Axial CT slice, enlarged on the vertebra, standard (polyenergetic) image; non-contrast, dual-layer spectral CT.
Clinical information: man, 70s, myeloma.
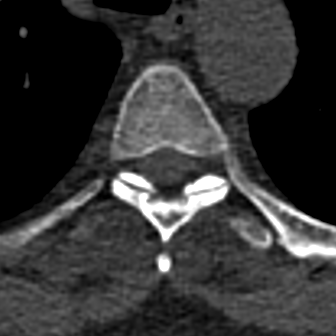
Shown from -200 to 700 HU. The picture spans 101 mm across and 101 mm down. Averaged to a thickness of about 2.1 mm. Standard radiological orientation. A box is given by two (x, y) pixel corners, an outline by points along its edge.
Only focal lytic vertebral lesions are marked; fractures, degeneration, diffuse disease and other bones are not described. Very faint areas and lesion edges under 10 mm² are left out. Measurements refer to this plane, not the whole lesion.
The slice lies in the thoracic spine.
Levels in the slice: T5 and T6.
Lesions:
No focal lytic lesion is marked on this image.